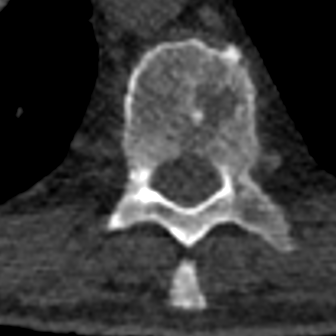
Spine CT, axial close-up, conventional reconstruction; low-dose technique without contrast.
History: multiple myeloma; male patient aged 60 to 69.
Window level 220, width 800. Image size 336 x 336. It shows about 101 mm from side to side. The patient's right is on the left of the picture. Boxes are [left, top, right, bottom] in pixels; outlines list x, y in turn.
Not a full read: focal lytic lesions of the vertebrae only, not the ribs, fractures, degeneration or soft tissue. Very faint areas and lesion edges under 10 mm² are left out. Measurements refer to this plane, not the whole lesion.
The slice lies in the thoracic spine.
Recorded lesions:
[{"label": "focal osteolytic lesion", "size": "17 x 13 mm", "location": "outline [202, 84, 214, 86, 214, 94, 230, 88, 239, 97, 233, 113, 221, 119, 205, 134, 193, 131, 194, 127, 202, 125, 206, 117, 202, 105, 196, 101, 196, 89]"}]